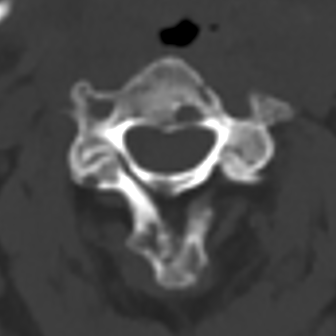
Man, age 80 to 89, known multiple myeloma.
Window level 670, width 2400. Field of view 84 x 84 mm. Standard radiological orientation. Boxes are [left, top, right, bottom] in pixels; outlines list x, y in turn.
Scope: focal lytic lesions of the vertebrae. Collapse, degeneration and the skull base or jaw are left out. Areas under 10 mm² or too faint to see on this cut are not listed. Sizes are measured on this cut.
Axial CT slice, enlarged on the vertebra, monoenergetic 40 keV image; low-dose, no contrast.
The slice lies in the cervical spine.
The slice cuts parts of C2 and C3.
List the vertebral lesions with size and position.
7 x 4 mm osteolytic lesion, at [174, 106, 201, 121].